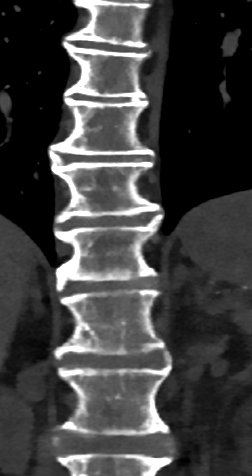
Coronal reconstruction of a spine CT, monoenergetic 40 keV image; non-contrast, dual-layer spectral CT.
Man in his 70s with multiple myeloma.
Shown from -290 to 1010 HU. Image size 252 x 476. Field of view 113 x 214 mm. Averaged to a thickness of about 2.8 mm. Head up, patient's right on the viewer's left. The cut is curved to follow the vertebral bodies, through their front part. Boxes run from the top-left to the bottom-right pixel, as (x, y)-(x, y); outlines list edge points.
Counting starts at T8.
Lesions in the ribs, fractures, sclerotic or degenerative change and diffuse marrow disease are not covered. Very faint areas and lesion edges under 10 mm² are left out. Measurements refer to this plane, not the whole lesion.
The image shows T8 to L3.
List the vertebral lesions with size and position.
Lytic lesion, 10 x 5 mm, at (104, 69)-(118, 85).
Lytic lesion, 20 x 14 mm, at (86, 108)-(118, 144).
Lytic lesion, 18 x 8 mm, at (90, 234)-(128, 254).